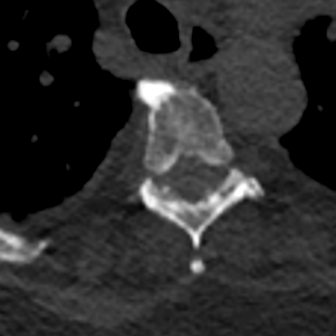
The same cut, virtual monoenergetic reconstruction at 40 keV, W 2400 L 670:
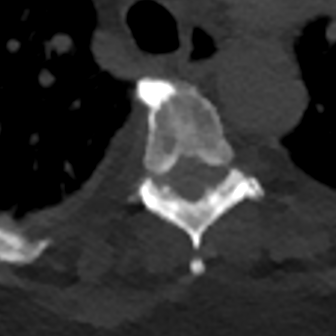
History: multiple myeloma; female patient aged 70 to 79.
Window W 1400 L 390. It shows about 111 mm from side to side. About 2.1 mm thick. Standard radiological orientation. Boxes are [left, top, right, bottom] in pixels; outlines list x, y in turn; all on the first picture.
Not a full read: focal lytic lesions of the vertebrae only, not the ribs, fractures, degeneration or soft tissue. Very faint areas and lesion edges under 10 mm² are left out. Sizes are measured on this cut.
First image: transverse CT image centered on the spine, standard (polyenergetic) image; low-dose, no contrast.
The slice lies in the thoracic spine.
Vertebra: [137, 80, 250, 244].
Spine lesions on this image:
[{"label": "focal lytic lesion", "size": "6 mm", "location": "[163, 137, 174, 153]"},
{"label": "focal lytic lesion", "size": "9 mm", "location": "[193, 102, 213, 126]"}]